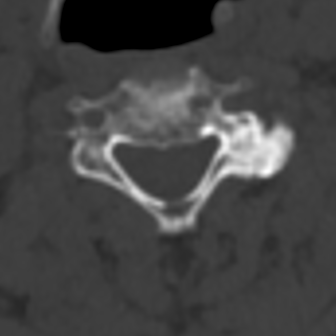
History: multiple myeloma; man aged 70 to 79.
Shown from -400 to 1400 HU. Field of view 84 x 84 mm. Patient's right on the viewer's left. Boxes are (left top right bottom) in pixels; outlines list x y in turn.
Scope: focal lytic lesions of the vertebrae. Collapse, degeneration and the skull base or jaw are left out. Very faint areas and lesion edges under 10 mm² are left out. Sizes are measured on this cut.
Axial CT of the spine, zoomed in, conventional image; low-dose technique without contrast.
The slice lies in the cervical spine.
Vertebra: (67 69 294 232).
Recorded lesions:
5 by 3 mm focal osteolytic lesion, at (190 96 209 110).
In all, one focal osteolytic lesion on this image.